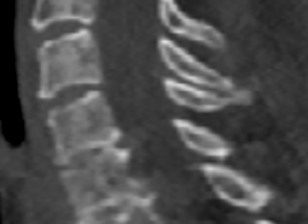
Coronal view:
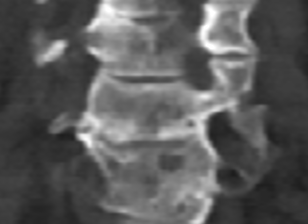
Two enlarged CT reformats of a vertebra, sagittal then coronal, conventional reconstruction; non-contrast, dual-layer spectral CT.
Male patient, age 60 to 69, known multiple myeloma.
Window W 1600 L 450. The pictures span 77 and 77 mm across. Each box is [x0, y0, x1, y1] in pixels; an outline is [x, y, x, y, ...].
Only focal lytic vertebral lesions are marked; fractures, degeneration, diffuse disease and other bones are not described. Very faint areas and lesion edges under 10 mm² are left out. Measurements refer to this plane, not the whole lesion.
The pictures show the cervical spine.
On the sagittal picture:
No lytic lesion was outlined on this cut.
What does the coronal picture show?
- 6 mm lytic lesion, at [158, 155, 180, 169].